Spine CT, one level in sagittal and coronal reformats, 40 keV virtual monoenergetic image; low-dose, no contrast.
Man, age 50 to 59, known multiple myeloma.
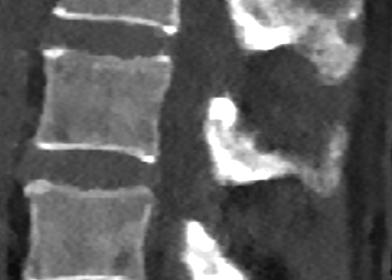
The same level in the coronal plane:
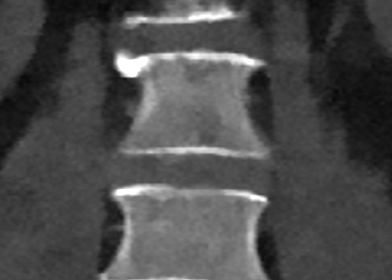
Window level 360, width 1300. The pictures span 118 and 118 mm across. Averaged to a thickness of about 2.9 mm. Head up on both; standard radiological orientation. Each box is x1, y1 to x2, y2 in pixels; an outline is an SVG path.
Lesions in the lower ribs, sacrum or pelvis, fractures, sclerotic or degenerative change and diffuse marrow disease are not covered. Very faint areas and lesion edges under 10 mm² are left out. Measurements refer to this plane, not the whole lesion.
The pictures show the lumbar spine.
The pictures are centered on L3. Neighbors in view: L2 and L4.
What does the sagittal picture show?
[{"label": "osteolytic lesion", "size": "4 by 3 mm", "location": "x1=345 y1=28 x2=355 y2=42"},
{"label": "osteolytic lesion", "size": "6 by 4 mm", "location": "x1=115 y1=252 x2=130 y2=271"}]
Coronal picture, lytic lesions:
[{"label": "osteolytic lesion", "size": "5 by 3 mm", "location": "x1=202 y1=133 x2=217 y2=144"}]